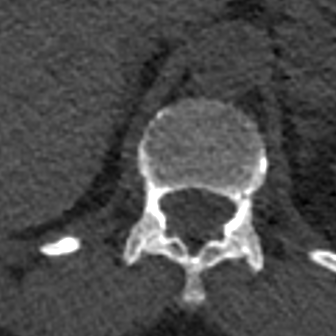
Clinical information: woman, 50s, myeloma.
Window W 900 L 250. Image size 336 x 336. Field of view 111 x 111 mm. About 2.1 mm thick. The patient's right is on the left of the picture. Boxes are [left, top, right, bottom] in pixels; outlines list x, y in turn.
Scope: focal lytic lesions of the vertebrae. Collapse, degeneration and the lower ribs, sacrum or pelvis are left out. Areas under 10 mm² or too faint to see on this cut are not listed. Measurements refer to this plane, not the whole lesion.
Axial CT of the spine, zoomed in, standard (polyenergetic) image; non-contrast, dual-layer spectral CT.
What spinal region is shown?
Thoracic and lumbar spine.
The slice cuts parts of T12 and L1.
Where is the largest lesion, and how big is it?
No lytic lesion is recorded on this cut.